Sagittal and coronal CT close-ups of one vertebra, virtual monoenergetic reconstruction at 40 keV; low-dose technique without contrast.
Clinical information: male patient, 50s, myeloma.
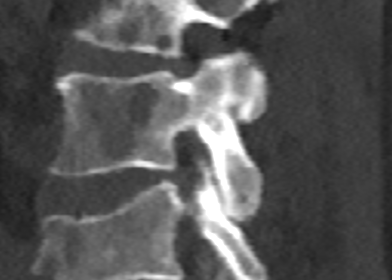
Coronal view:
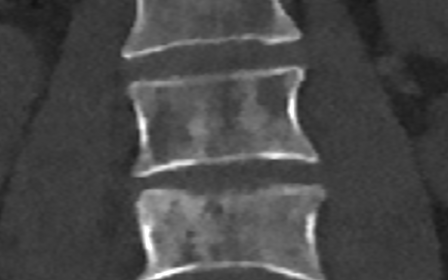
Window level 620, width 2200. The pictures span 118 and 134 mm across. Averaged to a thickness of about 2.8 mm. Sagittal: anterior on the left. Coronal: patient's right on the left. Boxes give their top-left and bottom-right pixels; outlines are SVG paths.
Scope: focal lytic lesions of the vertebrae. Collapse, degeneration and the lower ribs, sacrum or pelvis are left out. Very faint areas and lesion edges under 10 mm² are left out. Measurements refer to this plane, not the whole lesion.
Region: lumbar spine.
The pictures are centered on L3. Also in view: L2 and L4.
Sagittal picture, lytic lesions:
7 x 5 mm lytic lesion, outline M127 19L136 22V39L132 42L119 39V30Z.
5 x 4 mm lytic lesion, at x1=156 y1=35 x2=170 y2=50.
Partly shown lytic lesion, at x1=196 y1=0 x2=215 y2=9.
25 x 17 mm lytic lesion, outline M139 83H147L156 91L149 104L152 116L142 126H134L126 154L108 156L100 142L102 131L92 124L88 111L94 106L120 109L131 95L132 87Z.
11 x 4 mm lytic lesion, in 2 parts (size of the first), outline M69 227L78 229V259L74 264L67 263L64 249Z and x1=42 y1=255 x2=56 y2=274.
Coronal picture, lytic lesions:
- Partly shown lytic lesion, outline M241 0H270V32L264 28L261 33L258 28L254 32L241 30Z.
- 18 x 13 mm lytic lesion, outline M159 101L169 104L170 112L175 118L173 120L168 117L167 122L173 126L181 124L191 139L168 141L166 154L162 160L156 162L152 159V149L149 145V124L158 109Z.
- 16 x 7 mm lytic lesion, outline M228 80L231 81V97L240 100L235 128L237 132L231 128L221 134L223 121L217 108L220 104L223 82Z.
- 14 x 9 mm lytic lesion, outline M274 75L283 76L286 86V117L273 118L267 108L257 103V80Z.
- 12 x 7 mm lytic lesion, in 3 parts (size of the first), outline M236 238H240L242 242L246 241L249 260H215L211 256V246L226 240L233 242Z, outline M182 243L193 244L191 253L200 256V259L175 266L174 258L179 256Z and x1=204 y1=201 x2=216 y2=218.
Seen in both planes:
Sagittal x1=88 y1=83 x2=156 y2=156 matches coronal x1=257 y1=75 x2=286 y2=118; AP 20 mm, transverse 9 mm, craniocaudal 22 mm.